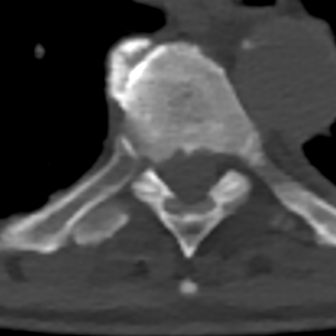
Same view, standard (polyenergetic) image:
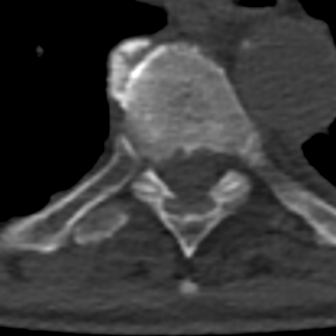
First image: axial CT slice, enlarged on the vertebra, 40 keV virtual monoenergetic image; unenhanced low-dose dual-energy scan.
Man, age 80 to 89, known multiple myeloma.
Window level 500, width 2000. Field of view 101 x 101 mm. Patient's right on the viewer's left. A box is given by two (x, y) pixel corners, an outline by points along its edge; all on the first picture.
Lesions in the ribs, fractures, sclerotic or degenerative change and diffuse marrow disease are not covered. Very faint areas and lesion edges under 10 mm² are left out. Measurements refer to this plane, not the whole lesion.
Thoracic spine.
Vertebra: (112, 45)-(248, 255).
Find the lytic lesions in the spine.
No lytic lesion was outlined on this cut.